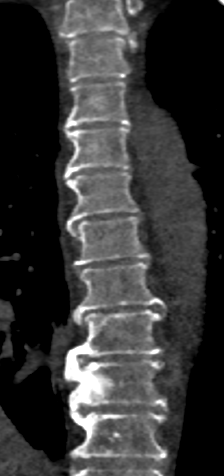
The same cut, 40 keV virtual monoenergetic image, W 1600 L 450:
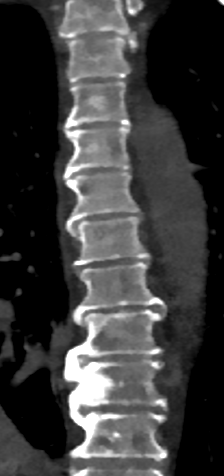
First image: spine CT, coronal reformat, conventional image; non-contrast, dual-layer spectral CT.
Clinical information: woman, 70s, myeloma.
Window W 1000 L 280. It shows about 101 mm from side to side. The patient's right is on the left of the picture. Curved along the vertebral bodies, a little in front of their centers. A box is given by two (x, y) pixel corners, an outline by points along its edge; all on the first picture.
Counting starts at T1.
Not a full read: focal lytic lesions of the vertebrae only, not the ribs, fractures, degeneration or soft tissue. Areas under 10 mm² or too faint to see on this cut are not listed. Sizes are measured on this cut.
Levels shown: T1 to T11.
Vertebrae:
T1: (59, 0)-(129, 37); T2: (66, 38)-(129, 81); T3: (65, 82)-(129, 126); T4: (65, 128)-(129, 176); T5: (67, 173)-(138, 224); T6: (67, 217)-(147, 264); T7: (74, 264)-(162, 317); T8: (65, 311)-(160, 368); T9: (65, 361)-(166, 411); T10: (70, 412)-(166, 458); T11: (71, 469)-(162, 475)
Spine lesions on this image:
Osteolytic lesion, 0.6 x 0.4 cm, at (78, 92)-(88, 104).
Osteolytic lesion, 0.8 x 0.5 cm, at (106, 139)-(121, 152).
Osteolytic lesion, 0.6 x 0.4 cm, at (80, 183)-(88, 194).
Osteolytic lesion, 0.9 x 0.6 cm, at (118, 275)-(133, 290).
Osteolytic lesion, 1.1 x 0.9 cm, at (93, 330)-(117, 350).
Osteolytic lesion, 1.1 x 0.5 cm, at (93, 437)-(116, 449).
Osteolytic lesion, 1.2 x 0.8 cm, at (132, 431)-(149, 456).